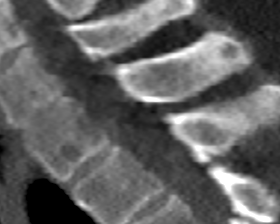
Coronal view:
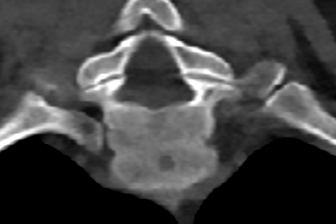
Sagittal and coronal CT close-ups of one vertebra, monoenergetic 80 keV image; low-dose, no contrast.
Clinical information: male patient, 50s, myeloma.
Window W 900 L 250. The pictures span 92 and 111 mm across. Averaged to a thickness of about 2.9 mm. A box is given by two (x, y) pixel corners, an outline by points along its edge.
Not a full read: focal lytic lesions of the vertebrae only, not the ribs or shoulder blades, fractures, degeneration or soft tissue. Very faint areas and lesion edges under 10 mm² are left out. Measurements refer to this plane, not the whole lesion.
Region: cervical and thoracic spine.
The pictures are centered on T1. Also in view: C6, C7, T2 and T3.
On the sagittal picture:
- 6 by 5 mm lytic lesion, at (61, 146)-(79, 161).
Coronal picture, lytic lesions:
- 6 by 5 mm lytic lesion, at (157, 156)-(173, 171).
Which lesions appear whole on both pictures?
Sagittal (61, 146)-(79, 161) matches coronal (157, 156)-(173, 171).